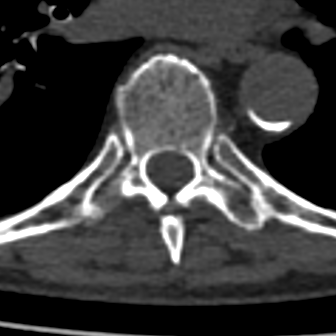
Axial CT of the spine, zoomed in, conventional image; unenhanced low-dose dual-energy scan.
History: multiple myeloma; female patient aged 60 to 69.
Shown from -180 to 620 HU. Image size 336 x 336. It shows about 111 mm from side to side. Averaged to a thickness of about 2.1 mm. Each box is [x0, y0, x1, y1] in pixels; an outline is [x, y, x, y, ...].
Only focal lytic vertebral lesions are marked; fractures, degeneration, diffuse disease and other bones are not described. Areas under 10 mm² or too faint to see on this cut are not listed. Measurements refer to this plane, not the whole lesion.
The slice lies in the thoracic spine.
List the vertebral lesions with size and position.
0.6 x 0.3 cm focal osteolytic lesion, at [160, 77, 173, 90].
Summary: one focal osteolytic lesion.